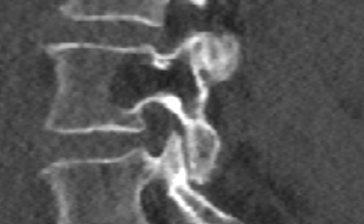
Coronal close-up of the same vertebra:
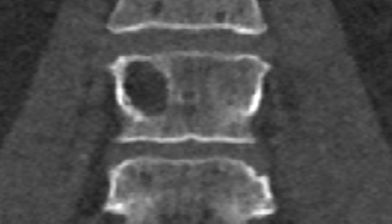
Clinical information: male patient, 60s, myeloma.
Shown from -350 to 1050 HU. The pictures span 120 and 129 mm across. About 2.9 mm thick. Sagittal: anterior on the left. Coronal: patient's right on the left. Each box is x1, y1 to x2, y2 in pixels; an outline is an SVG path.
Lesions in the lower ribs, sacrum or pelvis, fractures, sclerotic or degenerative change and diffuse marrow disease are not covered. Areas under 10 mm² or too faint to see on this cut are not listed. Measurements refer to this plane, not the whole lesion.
Spine CT, one level in sagittal and coronal reformats, conventional image; non-contrast, dual-layer spectral CT.
Region: lumbar spine.
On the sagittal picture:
29 mm lytic lesion, outline M131 54L140 56L139 62L153 70L188 72L192 76L195 93L185 100L176 91L168 89L146 93L129 107L114 105L108 99L110 83L116 68Z; about -70 HU inside.
6 mm lytic lesion, in 2 parts (size of the first), x1=131 y1=162 x2=142 y2=178 and x1=101 y1=165 x2=115 y2=176.
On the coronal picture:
- 19 mm lytic lesion, at x1=125 y1=62 x2=165 y2=115; about -60 HU inside.
- 6 mm lytic lesion, at x1=140 y1=171 x2=151 y2=186.
- Partly shown lytic lesion, at x1=157 y1=214 x2=187 y2=223.
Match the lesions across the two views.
The lesion at x1=108 y1=54 x2=195 y2=107 (sagittal) is the one at x1=125 y1=62 x2=165 y2=115 (coronal): 29 mm front to back, 13 mm side to side, 18 mm tall.